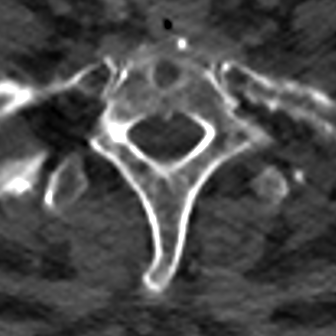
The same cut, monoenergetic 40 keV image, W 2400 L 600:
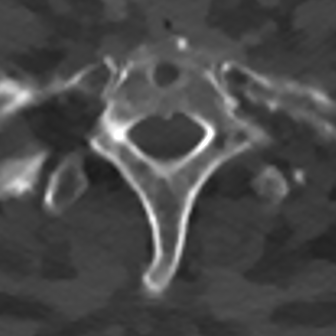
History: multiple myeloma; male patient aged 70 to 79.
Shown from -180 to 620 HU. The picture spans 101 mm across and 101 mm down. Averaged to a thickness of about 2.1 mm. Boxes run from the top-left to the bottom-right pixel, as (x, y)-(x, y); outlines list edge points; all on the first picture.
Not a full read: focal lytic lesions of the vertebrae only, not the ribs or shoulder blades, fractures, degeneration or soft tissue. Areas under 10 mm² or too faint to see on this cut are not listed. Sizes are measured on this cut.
Top picture: axial CT slice, enlarged on the vertebra, standard (polyenergetic) image; low-dose technique without contrast.
Region: thoracic spine.
The slice cuts parts of T1 and T2.
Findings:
0.8 x 0.6 cm lytic lesion, at (153, 67)-(178, 86).